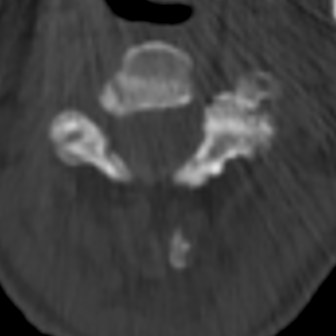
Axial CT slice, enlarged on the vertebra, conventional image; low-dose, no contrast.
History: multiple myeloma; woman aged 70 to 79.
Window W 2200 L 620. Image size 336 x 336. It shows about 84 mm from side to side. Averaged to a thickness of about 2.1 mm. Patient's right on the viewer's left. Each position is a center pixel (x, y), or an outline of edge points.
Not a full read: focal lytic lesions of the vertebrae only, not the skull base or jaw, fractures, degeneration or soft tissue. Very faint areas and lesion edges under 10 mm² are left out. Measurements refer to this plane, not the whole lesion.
The slice cuts parts of C2 and C3.
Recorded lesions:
No lytic lesion is recorded on this cut.